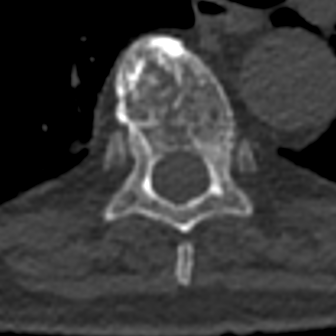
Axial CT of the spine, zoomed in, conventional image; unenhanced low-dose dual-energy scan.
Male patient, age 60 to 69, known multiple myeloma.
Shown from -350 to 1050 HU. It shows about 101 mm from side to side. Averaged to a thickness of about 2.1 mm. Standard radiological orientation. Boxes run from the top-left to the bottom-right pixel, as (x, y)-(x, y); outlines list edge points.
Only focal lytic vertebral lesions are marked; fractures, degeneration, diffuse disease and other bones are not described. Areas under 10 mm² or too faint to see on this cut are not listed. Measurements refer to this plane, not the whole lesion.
The slice lies in the thoracic spine.
Vertebra: (103, 38)-(252, 232).
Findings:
[{"label": "focal lytic lesion", "size": "1.2 x 0.8 cm", "location": "outline (152, 65) (167, 71) (173, 77) (177, 85) (177, 96) (174, 100) (171, 98) (171, 88) (166, 86) (157, 92) (160, 104) (156, 105) (153, 102) (155, 89) (161, 85) (161, 81) (158, 71) (150, 69)"}]